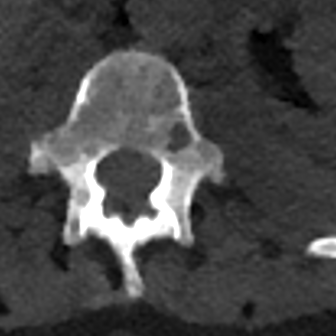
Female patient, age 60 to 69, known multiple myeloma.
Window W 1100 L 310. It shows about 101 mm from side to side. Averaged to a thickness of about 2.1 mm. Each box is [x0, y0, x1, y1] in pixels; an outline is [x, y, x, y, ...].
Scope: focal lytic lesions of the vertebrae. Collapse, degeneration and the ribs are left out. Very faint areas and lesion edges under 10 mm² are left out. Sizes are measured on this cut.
Transverse CT image centered on the spine, 40 keV virtual monoenergetic image; unenhanced low-dose dual-energy scan.
The slice lies in the thoracic spine.
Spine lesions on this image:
[{"label": "focal osteolytic lesion", "size": "9 x 7 mm", "location": "outline [177, 124, 183, 125, 189, 131, 190, 140, 185, 146, 172, 152, 168, 148, 171, 142, 168, 132]"}]